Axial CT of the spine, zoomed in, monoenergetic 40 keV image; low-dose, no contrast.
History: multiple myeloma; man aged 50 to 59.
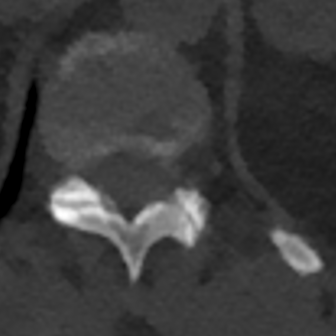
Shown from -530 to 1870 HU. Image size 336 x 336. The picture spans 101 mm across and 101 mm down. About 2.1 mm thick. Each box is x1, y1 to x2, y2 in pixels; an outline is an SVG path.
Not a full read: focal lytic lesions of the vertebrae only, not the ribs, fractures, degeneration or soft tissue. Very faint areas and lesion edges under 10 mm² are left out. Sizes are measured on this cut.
The slice lies in the thoracic spine.
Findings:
No focal lytic lesion is marked on this image.